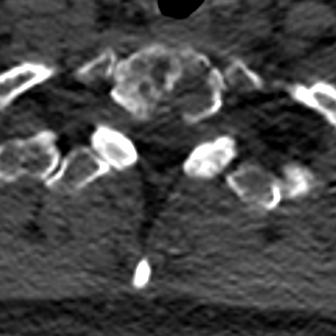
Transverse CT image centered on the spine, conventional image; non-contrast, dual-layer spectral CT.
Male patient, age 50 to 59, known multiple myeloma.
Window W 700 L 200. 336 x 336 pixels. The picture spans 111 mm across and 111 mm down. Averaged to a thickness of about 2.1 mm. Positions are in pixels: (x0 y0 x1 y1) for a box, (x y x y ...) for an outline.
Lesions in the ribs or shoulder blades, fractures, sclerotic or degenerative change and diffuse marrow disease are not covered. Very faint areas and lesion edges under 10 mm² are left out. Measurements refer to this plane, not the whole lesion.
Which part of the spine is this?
Thoracic spine.
The slice cuts parts of T1 and T2.
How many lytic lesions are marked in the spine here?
Three osteolytic lesions.
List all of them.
Osteolytic lesion, 4 x 3 mm, at (139 84 148 96).
Osteolytic lesion, 20 x 13 mm, seen as 2 separate areas, of which the first was measured, (164 63 211 118) and (150 59 169 87).
Osteolytic lesion, 6 x 4 mm, at (243 174 259 187).